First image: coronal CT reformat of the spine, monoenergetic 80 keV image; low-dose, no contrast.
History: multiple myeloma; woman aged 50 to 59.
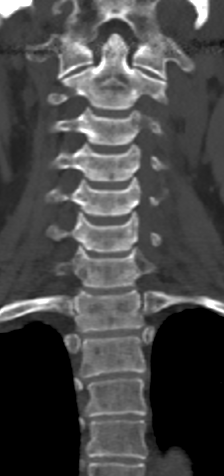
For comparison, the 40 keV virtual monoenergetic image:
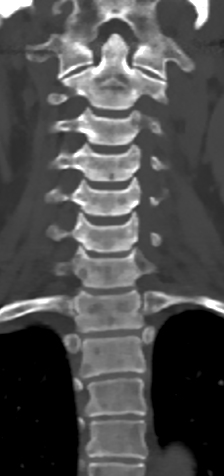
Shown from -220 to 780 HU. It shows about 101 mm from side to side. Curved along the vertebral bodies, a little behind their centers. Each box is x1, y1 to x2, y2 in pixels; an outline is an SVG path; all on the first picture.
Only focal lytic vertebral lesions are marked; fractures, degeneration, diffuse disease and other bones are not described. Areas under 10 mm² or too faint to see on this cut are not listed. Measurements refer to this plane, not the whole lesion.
Levels shown: C1 to T5.
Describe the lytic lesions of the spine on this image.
| Finding | Size | Location |
|---|---|---|
| focal lytic lesion | 4 by 3 mm | x1=79 y1=269 x2=86 y2=277 |